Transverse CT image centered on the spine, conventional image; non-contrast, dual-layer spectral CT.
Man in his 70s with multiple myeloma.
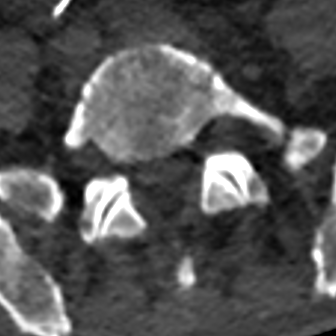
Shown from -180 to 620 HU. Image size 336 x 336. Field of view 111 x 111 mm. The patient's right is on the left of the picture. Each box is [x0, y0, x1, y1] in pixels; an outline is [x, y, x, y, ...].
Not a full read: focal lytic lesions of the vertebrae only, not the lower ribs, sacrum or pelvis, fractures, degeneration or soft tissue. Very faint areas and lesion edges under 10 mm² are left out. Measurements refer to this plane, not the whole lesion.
Region: lumbar spine.
The vertebra's cross-section is at [64, 43, 284, 236].
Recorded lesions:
No lytic lesion was outlined on this cut.